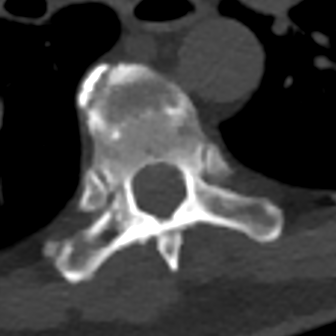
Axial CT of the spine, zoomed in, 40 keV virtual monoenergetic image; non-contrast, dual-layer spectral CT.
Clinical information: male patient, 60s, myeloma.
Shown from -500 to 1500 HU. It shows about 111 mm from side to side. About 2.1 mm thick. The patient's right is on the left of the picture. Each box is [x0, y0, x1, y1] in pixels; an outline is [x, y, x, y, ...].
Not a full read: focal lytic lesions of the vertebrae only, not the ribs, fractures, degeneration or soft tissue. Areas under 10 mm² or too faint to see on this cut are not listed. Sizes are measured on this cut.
Thoracic spine.
Levels in the slice: T6 and T7.
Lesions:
No focal lytic lesion is marked on this image.